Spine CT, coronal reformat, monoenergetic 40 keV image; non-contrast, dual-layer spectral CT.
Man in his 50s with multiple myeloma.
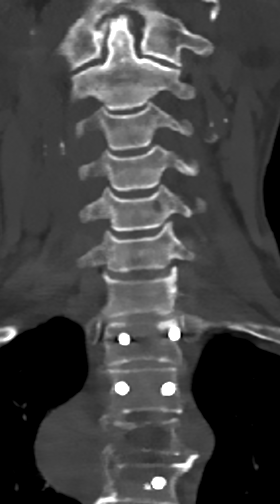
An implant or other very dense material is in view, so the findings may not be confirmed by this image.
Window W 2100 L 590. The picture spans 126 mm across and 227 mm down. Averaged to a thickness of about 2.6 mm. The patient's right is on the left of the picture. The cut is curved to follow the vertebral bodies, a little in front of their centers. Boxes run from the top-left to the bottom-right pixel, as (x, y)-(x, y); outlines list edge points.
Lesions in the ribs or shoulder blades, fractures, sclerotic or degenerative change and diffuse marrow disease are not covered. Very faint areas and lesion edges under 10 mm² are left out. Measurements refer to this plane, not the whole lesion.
Vertebrae in view: C1 to T4.
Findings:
0.5 x 0.3 cm focal osteolytic lesion, at (153, 201)-(160, 211).